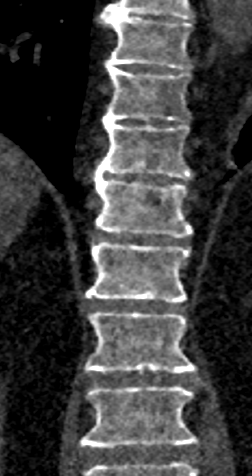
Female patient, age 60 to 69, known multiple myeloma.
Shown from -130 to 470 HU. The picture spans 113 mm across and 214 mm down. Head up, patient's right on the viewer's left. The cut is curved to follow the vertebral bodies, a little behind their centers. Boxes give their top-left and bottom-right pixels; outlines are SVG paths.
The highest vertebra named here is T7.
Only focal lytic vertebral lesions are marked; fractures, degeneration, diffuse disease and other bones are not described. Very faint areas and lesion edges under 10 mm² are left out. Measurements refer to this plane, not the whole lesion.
Spine CT, coronal reformat, conventional reconstruction; low-dose, no contrast.
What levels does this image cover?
The image shows T7 to L3.
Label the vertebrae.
T7: x1=103 y1=0 x2=191 y2=17
T8: x1=101 y1=15 x2=191 y2=68
T9: x1=103 y1=67 x2=189 y2=120
T10: x1=96 y1=123 x2=189 y2=176
T11: x1=94 y1=176 x2=191 y2=237
T12: x1=85 y1=242 x2=189 y2=301
L1: x1=85 y1=313 x2=195 y2=372
L2: x1=81 y1=387 x2=195 y2=447
L3: x1=83 y1=463 x2=197 y2=475
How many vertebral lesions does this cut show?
Seven focal lytic lesions.
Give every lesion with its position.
- Focal lytic lesion, 8 mm, at x1=167 y1=36 x2=181 y2=48.
- Focal lytic lesion, 4 mm, at x1=163 y1=107 x2=171 y2=115.
- Focal lytic lesion, 5 mm, at x1=172 y1=140 x2=178 y2=151.
- Focal lytic lesion, 8 mm, at x1=146 y1=190 x2=160 y2=205.
- Focal lytic lesion, 8 mm, at x1=106 y1=255 x2=113 y2=271.
- Focal lytic lesion, 5 mm, at x1=161 y1=282 x2=171 y2=289.
- Focal lytic lesion, 7 mm, at x1=162 y1=395 x2=172 y2=410.